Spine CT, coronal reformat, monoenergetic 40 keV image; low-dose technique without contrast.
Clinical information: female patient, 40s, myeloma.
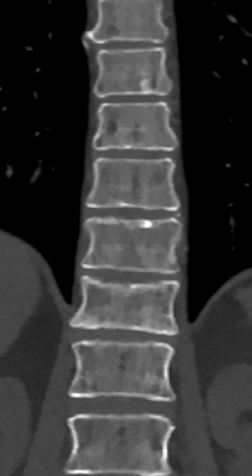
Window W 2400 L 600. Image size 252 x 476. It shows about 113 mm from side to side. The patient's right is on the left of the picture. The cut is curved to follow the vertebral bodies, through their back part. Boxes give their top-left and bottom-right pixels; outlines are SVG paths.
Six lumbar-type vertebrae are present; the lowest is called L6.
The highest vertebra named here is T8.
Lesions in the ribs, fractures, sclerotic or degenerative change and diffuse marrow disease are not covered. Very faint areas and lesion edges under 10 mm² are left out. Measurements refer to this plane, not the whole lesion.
Levels shown: T8 to L3.
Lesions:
6 x 5 mm lytic lesion, at x1=106 y1=25 x2=118 y2=37. 5 x 4 mm lytic lesion, seen as 2 separate areas, of which the first was measured, x1=150 y1=57 x2=160 y2=65 and x1=150 y1=75 x2=155 y2=86. 9 x 5 mm lytic lesion, at x1=106 y1=117 x2=116 y2=134. Lytic lesion, 5 x 4 mm, at x1=132 y1=131 x2=140 y2=142. 7 x 3 mm lytic lesion, at x1=132 y1=175 x2=139 y2=190. Lytic lesion, 6 x 5 mm, at x1=152 y1=172 x2=164 y2=182. Lytic lesion, 8 x 4 mm, at x1=151 y1=435 x2=160 y2=451.
Summary: seven lytic lesions.